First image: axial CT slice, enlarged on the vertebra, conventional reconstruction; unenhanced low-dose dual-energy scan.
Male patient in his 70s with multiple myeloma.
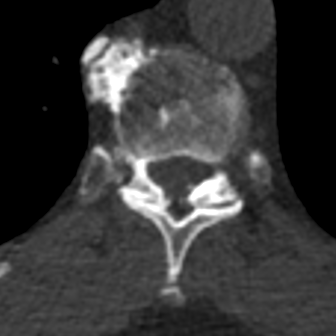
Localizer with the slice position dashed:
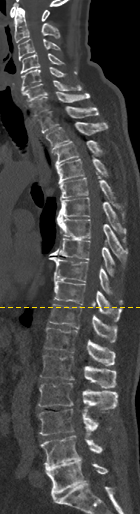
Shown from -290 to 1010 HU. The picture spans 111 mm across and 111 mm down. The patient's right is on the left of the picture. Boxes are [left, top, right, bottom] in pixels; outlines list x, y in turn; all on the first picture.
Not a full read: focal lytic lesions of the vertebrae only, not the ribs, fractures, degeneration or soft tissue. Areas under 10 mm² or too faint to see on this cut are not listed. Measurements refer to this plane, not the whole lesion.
Levels in the slice: T10 and T11.
Recorded lesions:
5 x 3 mm lytic lesion, seen as 2 separate areas, of which the first was measured, [129, 103, 140, 114] and [147, 98, 159, 108]. 6 x 4 mm lytic lesion, seen as 2 separate areas, of which the first was measured, [206, 77, 224, 89] and [168, 67, 178, 78].
Summary: two lytic lesions. Largest: 6 x 4 mm.